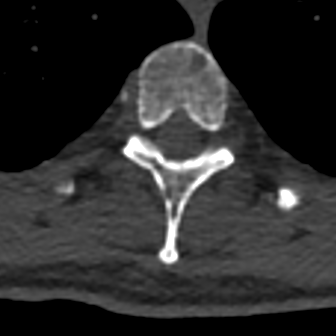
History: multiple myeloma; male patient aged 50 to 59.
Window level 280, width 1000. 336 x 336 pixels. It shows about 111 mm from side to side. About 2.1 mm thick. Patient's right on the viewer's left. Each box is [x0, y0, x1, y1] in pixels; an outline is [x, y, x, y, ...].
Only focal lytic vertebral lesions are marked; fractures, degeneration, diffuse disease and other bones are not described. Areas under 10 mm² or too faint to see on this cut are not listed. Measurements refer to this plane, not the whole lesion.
Transverse CT image centered on the spine, conventional image; low-dose technique without contrast.
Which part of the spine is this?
Region: thoracic spine.
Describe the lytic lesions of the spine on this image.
8 mm osteolytic lesion, at [189, 54, 206, 73].